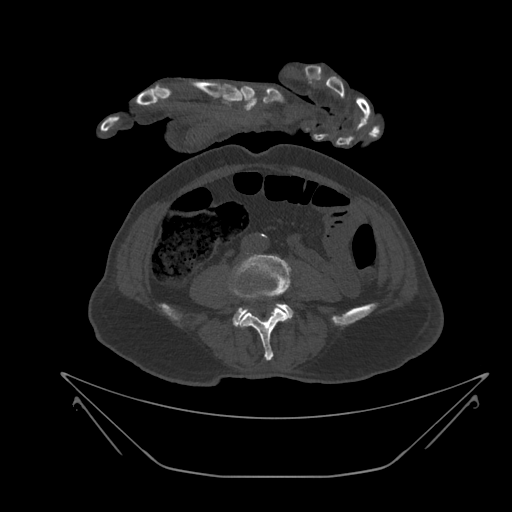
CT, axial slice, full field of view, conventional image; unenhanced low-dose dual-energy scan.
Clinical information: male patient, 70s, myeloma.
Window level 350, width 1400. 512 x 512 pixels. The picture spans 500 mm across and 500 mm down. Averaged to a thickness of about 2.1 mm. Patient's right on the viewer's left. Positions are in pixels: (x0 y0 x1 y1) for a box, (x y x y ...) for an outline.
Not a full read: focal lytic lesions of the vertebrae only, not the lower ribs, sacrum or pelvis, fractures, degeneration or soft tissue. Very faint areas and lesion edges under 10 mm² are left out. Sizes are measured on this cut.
Lumbar spine.
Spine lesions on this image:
No lytic lesion was outlined on this cut.